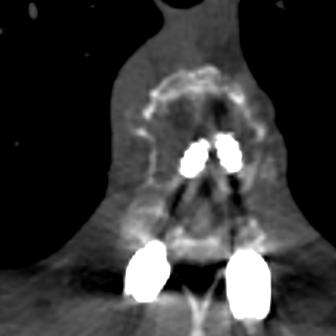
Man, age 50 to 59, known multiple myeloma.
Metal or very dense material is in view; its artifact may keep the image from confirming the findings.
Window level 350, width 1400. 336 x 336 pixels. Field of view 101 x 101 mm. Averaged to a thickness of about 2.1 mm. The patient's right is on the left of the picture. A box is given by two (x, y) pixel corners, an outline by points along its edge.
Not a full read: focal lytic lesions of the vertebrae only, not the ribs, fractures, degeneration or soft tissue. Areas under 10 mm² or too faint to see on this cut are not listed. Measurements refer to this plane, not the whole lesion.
Transverse CT image centered on the spine, standard (polyenergetic) image; low-dose, no contrast.
Region: thoracic spine.
Level: T4.
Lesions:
No lytic lesion is recorded on this cut.